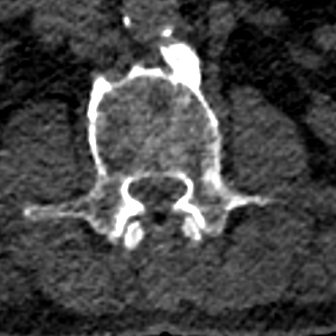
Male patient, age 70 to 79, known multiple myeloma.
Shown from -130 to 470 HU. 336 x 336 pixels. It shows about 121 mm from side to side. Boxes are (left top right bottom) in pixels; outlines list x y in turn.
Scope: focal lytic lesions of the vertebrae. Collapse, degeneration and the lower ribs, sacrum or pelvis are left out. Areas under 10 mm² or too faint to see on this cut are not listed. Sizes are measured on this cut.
Axial CT slice, enlarged on the vertebra, conventional image; non-contrast, dual-layer spectral CT.
Lumbar spine.
The vertebra's cross-section is at (25 42 267 239).
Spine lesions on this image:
9 mm focal lytic lesion, at (106 115 129 130).
10 mm focal lytic lesion, at (147 88 170 111).